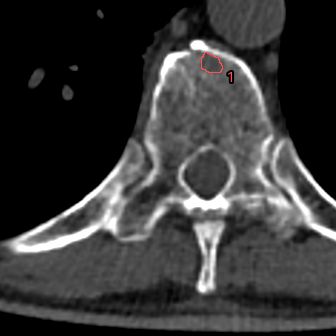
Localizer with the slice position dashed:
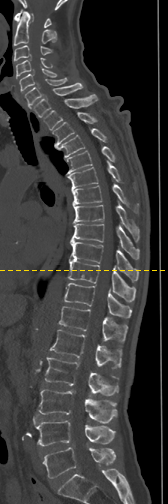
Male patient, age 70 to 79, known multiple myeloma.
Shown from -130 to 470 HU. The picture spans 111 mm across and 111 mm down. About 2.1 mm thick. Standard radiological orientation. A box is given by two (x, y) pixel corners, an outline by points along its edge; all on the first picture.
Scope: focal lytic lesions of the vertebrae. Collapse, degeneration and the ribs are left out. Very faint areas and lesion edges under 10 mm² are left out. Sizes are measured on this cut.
Top picture: axial CT slice, enlarged on the vertebra, conventional image; low-dose technique without contrast.
The slice cuts parts of T9 and T10.
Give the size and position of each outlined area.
1. Lytic lesion, 8 by 5 mm, at (202, 53)-(221, 71).